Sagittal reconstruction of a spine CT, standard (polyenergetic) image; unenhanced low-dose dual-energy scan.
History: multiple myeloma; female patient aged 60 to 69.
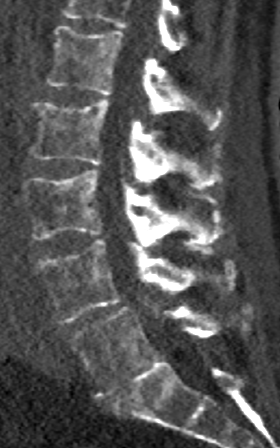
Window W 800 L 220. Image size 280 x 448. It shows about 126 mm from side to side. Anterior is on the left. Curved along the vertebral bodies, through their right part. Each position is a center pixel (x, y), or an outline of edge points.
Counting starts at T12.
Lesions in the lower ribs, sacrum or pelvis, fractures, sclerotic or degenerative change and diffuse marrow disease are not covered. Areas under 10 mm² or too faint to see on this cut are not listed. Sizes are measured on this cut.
Levels shown: T12 to L5.
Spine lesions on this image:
Partly shown osteolytic lesion, at center (113, 8); about 30 HU inside. Osteolytic lesion, 9 x 6 mm, in 2 parts (size of the first), center (85, 46) and center (67, 36); about 90 HU inside. 22 x 14 mm osteolytic lesion, in 3 parts (size of the first), center (45, 207), center (72, 215) and center (73, 197); about 40 HU inside. 8 x 7 mm osteolytic lesion, at center (52, 275).
Total: four osteolytic lesions.